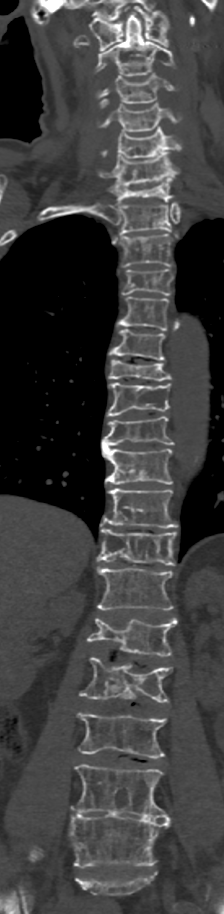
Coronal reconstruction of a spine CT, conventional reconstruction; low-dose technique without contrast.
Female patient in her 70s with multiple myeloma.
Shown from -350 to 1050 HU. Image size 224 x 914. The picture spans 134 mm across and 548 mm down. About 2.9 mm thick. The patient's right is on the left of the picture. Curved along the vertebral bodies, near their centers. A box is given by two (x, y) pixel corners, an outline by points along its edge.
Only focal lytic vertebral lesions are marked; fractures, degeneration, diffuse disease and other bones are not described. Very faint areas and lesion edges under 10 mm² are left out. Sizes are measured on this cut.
Vertebrae in view: C1 to L5.
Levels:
C1: (73, 10)-(168, 51)
C2: (95, 7)-(174, 76)
C3: (98, 73)-(174, 103)
C4: (101, 100)-(176, 131)
C5: (118, 127)-(181, 158)
C6: (99, 150)-(179, 184)
C7: (109, 174)-(175, 201)
T1: (118, 202)-(171, 234)
T2: (121, 234)-(171, 265)
T3: (123, 269)-(172, 295)
T4: (119, 297)-(168, 329)
T5: (112, 330)-(164, 359)
T6: (110, 360)-(169, 380)
T7: (108, 383)-(169, 414)
T8: (102, 418)-(172, 449)
T9: (103, 449)-(171, 483)
T10: (103, 489)-(175, 526)
T11: (97, 530)-(176, 564)
T12: (98, 569)-(172, 609)
L1: (87, 619)-(177, 655)
L2: (79, 658)-(171, 702)
L3: (78, 713)-(165, 757)
L4: (71, 766)-(166, 818)
L5: (69, 815)-(169, 866)
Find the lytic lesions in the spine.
- 4 x 3 mm lytic lesion, at (152, 30)-(158, 36).
- 15 x 7 mm lytic lesion, at (120, 51)-(143, 62); attenuation near 40 HU.
- 13 x 7 mm lytic lesion, at (130, 141)-(149, 154).
- 10 x 6 mm lytic lesion, in 2 parts (size of the first), (123, 165)-(134, 180) and (137, 171)-(145, 177).
- 9 x 6 mm lytic lesion, in 3 parts (size of the first), (130, 247)-(141, 259), (151, 246)-(158, 258) and (162, 251)-(166, 260).
- 9 x 6 mm lytic lesion, at (132, 274)-(144, 286); attenuation near 30 HU.
- 9 x 4 mm lytic lesion, in 3 parts (size of the first), (138, 303)-(145, 316), (156, 305)-(161, 312) and (156, 316)-(161, 321).
- 8 x 7 mm lytic lesion, at (126, 336)-(137, 349); attenuation near 30 HU.
- 20 x 11 mm lytic lesion, in 2 parts (size of the first), (136, 389)-(166, 406) and (123, 389)-(133, 400); attenuation near 10 HU.
- 10 x 7 mm lytic lesion, at (113, 425)-(125, 438); attenuation near 10 HU.
- 14 x 9 mm lytic lesion, at (140, 422)-(161, 437); attenuation near 40 HU.
- 15 x 8 mm lytic lesion, at (118, 494)-(132, 517); attenuation near 20 HU.
- 18 x 12 mm lytic lesion, in 3 parts (size of the first), (130, 537)-(155, 557), (107, 535)-(124, 551) and (160, 538)-(167, 556); attenuation near 40 HU.
- 6 x 4 mm lytic lesion, at (105, 630)-(114, 637).
- 14 x 9 mm lytic lesion, at (146, 628)-(161, 650); attenuation near 10 HU.
- 18 x 8 mm lytic lesion, at (90, 665)-(106, 694); attenuation near 40 HU.
- 12 x 10 mm lytic lesion, in 2 parts (size of the first), (141, 677)-(158, 693) and (126, 675)-(132, 682); attenuation near 60 HU.
- 13 x 10 mm lytic lesion, in 3 parts (size of the first), (133, 724)-(151, 742), (89, 718)-(105, 738) and (115, 736)-(122, 747); attenuation near 0 HU.
- 19 x 9 mm lytic lesion, in 4 parts (size of the first), (133, 780)-(148, 811), (114, 776)-(127, 807), (89, 777)-(102, 804) and (85, 792)-(90, 807); attenuation near 10 HU.
- 10 x 5 mm lytic lesion, at (88, 843)-(97, 858).
- 8 x 6 mm lytic lesion, at (95, 822)-(104, 835).